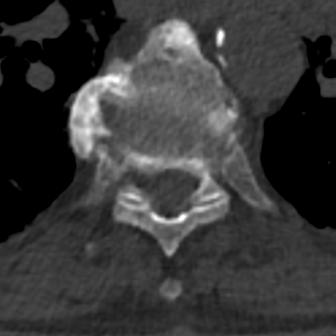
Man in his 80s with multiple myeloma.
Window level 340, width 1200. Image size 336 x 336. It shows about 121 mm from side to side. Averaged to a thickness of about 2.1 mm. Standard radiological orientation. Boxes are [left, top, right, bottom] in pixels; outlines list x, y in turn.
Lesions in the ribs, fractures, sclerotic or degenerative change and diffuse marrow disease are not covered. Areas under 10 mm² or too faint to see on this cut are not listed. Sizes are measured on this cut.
Spine CT, axial close-up, conventional image; low-dose, no contrast.
Thoracic spine.
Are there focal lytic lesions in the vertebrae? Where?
No focal lytic lesion is marked on this image.